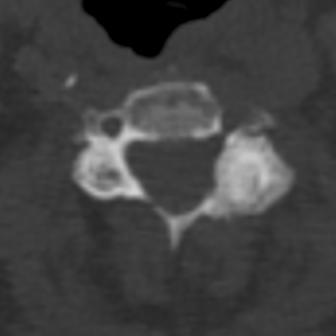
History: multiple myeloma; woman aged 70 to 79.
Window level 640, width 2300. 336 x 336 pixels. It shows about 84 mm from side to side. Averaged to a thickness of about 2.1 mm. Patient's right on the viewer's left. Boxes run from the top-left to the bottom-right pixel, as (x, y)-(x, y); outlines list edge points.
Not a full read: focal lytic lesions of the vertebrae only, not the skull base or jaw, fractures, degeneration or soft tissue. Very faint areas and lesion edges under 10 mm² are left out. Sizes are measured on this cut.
Axial CT of the spine, zoomed in, conventional image; unenhanced low-dose dual-energy scan.
Cervical spine.
The slice cuts parts of C3 and C4.
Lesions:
No focal lytic lesion is marked on this image.